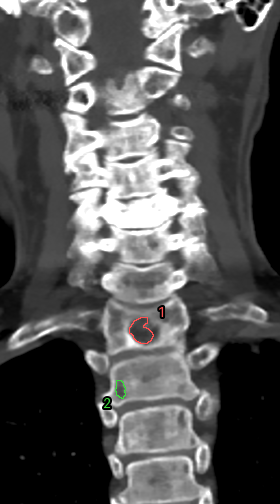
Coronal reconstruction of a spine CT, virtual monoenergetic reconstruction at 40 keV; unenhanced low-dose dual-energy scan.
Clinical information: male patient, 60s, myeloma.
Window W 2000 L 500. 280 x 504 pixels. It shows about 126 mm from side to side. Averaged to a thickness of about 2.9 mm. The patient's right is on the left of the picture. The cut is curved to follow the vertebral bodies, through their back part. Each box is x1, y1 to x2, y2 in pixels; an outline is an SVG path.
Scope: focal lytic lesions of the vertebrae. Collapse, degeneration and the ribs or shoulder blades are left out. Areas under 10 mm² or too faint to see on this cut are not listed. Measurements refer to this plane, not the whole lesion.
The image shows C1 to T4.
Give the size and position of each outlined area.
1. 11 x 9 mm focal osteolytic lesion, at x1=130 y1=318 x2=152 y2=342.
2. 8 x 4 mm focal osteolytic lesion, at x1=116 y1=381 x2=124 y2=397.